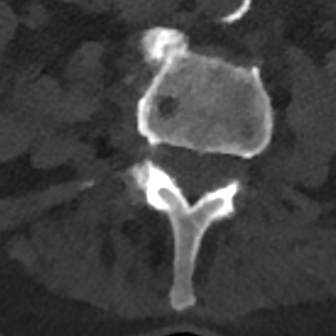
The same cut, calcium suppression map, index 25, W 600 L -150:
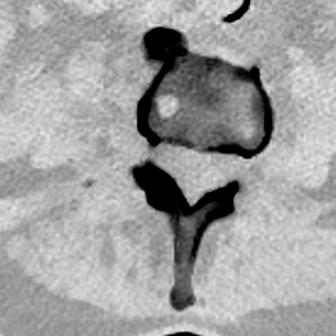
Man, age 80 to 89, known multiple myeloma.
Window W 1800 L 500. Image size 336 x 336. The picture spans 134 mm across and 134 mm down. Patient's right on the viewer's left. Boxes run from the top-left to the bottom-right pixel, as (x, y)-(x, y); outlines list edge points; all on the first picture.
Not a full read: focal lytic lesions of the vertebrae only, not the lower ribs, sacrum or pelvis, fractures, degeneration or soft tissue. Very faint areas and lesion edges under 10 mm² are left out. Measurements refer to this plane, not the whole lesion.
Top picture: axial CT of the spine, zoomed in, virtual monoenergetic reconstruction at 40 keV; low-dose, no contrast.
Lumbar spine.
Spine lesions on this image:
10 mm osteolytic lesion, at (157, 95)-(178, 118).
Summary: one osteolytic lesion.